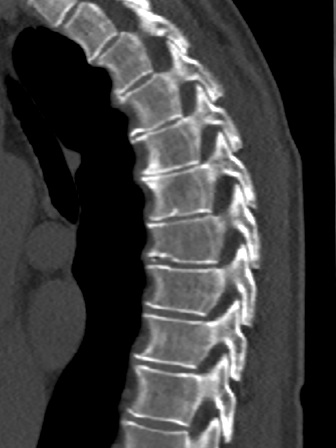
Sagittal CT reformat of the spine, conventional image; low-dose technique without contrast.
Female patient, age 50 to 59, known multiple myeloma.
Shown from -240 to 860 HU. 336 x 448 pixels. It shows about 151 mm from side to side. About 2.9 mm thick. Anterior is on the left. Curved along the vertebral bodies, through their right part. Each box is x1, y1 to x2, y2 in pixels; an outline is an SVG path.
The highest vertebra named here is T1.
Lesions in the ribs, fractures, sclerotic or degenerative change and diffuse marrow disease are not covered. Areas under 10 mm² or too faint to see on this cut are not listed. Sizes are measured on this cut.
Levels shown: T1 to T11.
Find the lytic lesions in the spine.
No focal lytic lesion is marked on this image.